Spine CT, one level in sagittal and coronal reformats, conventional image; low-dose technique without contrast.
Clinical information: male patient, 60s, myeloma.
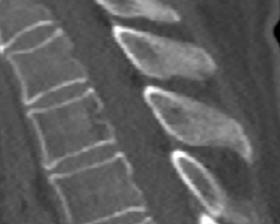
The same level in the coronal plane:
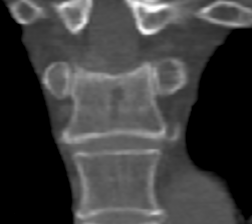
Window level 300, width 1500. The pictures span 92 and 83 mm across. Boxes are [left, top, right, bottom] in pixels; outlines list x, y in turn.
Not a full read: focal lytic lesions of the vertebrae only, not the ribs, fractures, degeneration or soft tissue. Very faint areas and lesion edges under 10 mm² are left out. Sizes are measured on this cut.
Region: thoracic spine.
The pictures are centered on T4. Also in view: T2, T3 and T5.
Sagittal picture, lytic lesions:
- Focal osteolytic lesion, 13 x 6 mm, at [86, 101, 105, 138].
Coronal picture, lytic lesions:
Focal osteolytic lesion, 10 x 4 mm, at [110, 87, 123, 117].
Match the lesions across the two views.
Sagittal [86, 101, 105, 138] matches coronal [110, 87, 123, 117]; AP 6 mm, transverse 4 mm, craniocaudal 12 mm.